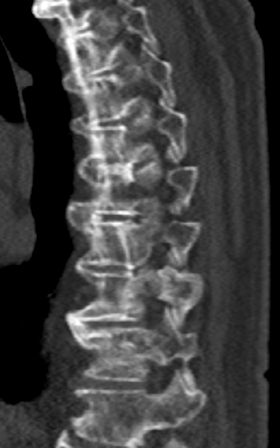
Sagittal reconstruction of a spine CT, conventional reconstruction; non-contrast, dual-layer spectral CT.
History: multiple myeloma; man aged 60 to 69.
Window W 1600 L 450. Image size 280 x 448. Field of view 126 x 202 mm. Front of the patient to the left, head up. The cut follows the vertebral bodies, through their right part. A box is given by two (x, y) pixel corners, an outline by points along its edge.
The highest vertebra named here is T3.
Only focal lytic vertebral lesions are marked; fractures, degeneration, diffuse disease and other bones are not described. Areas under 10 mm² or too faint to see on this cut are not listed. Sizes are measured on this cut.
Vertebrae in view: T3 to L1.
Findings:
Lytic lesion, 9 x 6 mm, at (163, 337)-(180, 356).
In all, one lytic lesion on this image.